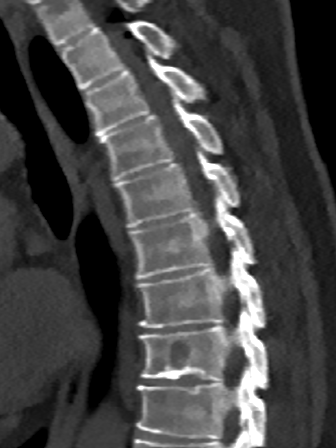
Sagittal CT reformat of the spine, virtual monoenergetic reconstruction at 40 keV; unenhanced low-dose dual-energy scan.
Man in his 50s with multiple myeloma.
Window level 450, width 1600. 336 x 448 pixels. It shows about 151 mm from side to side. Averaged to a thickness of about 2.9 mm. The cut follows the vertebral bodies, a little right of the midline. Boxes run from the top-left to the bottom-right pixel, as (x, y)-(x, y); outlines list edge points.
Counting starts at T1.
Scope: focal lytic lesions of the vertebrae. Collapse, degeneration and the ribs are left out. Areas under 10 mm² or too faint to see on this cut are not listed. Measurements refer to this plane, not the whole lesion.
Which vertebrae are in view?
Levels shown: T1 to T10.
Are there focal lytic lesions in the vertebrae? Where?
Osteolytic lesion, partly visible, at (45, 0)-(68, 13).
Osteolytic lesion, 13 x 8 mm, seen as 2 separate areas, of which the first was measured, outline (178, 340) (185, 340) (188, 348) (188, 356) (179, 358) (177, 361) (181, 363) (181, 365) (174, 366) (171, 362) (171, 345) and (154, 362)-(163, 369).